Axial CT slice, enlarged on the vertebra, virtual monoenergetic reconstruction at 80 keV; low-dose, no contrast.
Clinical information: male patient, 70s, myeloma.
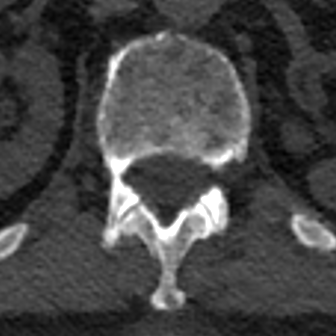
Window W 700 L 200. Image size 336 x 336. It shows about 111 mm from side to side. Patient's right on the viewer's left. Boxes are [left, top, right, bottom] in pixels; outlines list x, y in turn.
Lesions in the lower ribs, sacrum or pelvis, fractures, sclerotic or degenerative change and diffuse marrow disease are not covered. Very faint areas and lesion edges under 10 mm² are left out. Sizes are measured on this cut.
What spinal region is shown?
The slice lies in the thoracic and lumbar spine.
Vertebra: [97, 31, 250, 246].
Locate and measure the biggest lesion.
Lytic lesion, 1.0 x 0.6 cm, seen as 2 separate areas, of which the first was measured, outline [204, 53, 210, 60, 205, 66, 205, 74, 198, 80, 186, 74, 186, 70, 199, 55] and [165, 41, 184, 60].
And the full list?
- Lytic lesion, 1.0 x 0.6 cm, seen as 2 separate areas, of which the first was measured, outline [204, 53, 210, 60, 205, 66, 205, 74, 198, 80, 186, 74, 186, 70, 199, 55] and [165, 41, 184, 60].
- Lytic lesion, 0.5 x 0.4 cm, at [213, 100, 226, 113].